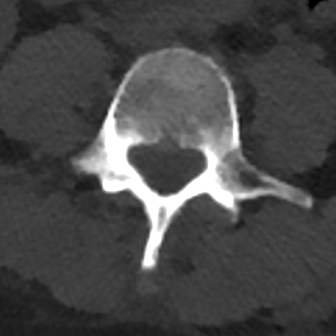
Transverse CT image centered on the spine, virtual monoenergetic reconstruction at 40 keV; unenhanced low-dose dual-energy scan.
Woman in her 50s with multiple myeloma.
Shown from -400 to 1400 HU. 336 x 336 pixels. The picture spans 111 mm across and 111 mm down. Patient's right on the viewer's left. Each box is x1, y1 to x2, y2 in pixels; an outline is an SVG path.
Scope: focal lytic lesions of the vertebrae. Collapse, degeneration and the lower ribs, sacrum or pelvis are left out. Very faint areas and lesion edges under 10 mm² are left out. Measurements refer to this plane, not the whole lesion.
Lumbar spine.
The vertebra's cross-section is at x1=78 y1=48 x2=311 y2=268.
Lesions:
No lytic lesion is recorded on this cut.